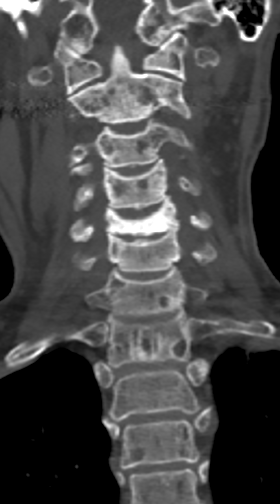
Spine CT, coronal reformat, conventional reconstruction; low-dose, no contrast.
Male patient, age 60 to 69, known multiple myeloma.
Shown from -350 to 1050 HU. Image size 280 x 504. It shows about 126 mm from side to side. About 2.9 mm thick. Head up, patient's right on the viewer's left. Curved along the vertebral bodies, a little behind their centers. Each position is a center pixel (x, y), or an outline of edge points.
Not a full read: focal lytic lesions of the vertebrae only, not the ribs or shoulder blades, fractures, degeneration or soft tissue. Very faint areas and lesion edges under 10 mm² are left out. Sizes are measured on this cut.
Vertebrae in view: C1 to T4.
Recorded lesions:
Focal osteolytic lesion, 6 by 4 mm, at center (147, 94). 6 by 4 mm focal osteolytic lesion, in 2 parts (size of the first), center (141, 146) and center (155, 138). Focal osteolytic lesion, 4 by 4 mm, at center (117, 190). Focal osteolytic lesion, 5 by 4 mm, at center (141, 184). Focal osteolytic lesion, 7 by 3 mm, at center (123, 340). 4 by 3 mm focal osteolytic lesion, at center (146, 345). Focal osteolytic lesion, 7 by 5 mm, at center (179, 348). 7 by 5 mm focal osteolytic lesion, at center (137, 453). 7 by 4 mm focal osteolytic lesion, at center (183, 432).
Total: nine focal osteolytic lesions.